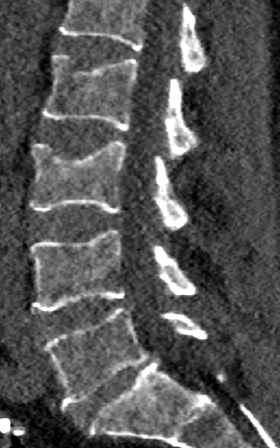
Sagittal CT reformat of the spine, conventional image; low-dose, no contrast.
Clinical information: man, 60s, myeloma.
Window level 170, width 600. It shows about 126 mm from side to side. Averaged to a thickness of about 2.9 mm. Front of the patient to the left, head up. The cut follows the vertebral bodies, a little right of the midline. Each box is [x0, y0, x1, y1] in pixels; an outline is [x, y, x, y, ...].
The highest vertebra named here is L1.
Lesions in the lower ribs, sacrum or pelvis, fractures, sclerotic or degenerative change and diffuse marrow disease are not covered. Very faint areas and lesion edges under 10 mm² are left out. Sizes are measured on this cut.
Vertebrae in view: L1 to L5.
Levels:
L1: [60, 0, 206, 72]
L2: [42, 54, 197, 157]
L3: [29, 141, 187, 229]
L4: [29, 231, 195, 311]
L5: [44, 308, 206, 404]
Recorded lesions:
6 x 3 mm focal osteolytic lesion, at [123, 34, 135, 41].
8 x 6 mm focal osteolytic lesion, at [54, 99, 67, 113].
7 x 4 mm focal osteolytic lesion, at [63, 247, 77, 255].
18 x 12 mm focal osteolytic lesion, in 2 parts (size of the first), outline [108, 265, 115, 267, 120, 273, 124, 286, 121, 287, 119, 291, 105, 288, 101, 284, 91, 284, 89, 286, 90, 288, 86, 289, 84, 283, 96, 282, 97, 279, 102, 278, 107, 271] and [97, 251, 112, 256]; attenuation near 50 HU.